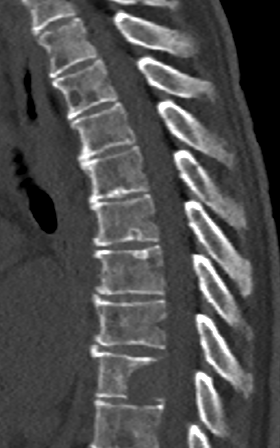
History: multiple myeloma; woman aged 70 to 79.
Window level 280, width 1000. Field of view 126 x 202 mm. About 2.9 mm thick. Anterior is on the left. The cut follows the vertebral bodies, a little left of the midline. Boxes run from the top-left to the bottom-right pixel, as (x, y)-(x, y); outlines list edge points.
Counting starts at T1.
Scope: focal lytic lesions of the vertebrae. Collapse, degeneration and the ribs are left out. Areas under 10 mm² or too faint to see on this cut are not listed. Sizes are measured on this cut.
Sagittal reconstruction of a spine CT, conventional reconstruction; low-dose technique without contrast.
Levels shown: T1 to T10.
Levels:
T1: (22, 0)-(175, 33); T2: (37, 11)-(191, 77); T3: (53, 57)-(212, 118); T4: (72, 100)-(232, 165); T5: (81, 146)-(245, 226); T6: (92, 196)-(251, 294); T7: (95, 246)-(240, 325); T8: (94, 296)-(251, 388); T9: (90, 346)-(225, 435); T10: (91, 400)-(210, 447)
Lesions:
[{"label": "lytic lesion", "size": "7 x 6 mm", "location": "(55, 52)-(67, 67)"},
{"label": "lytic lesion", "size": "7 x 5 mm", "location": "seen as 2 separate areas, of which the first was measured, (70, 90)-(81, 105) and (87, 91)-(95, 101)"},
{"label": "lytic lesion", "size": "10 x 6 mm", "location": "(92, 134)-(112, 149)"},
{"label": "lytic lesion", "size": "6 x 3 mm", "location": "(107, 162)-(117, 173)"},
{"label": "lytic lesion", "size": "10 x 6 mm", "location": "(108, 312)-(121, 334)"},
{"label": "lytic lesion", "size": "26 x 14 mm", "location": "outline (168, 356) (175, 357) (178, 362) (171, 373) (160, 380) (150, 383) (143, 393) (131, 395) (122, 370) (125, 368) (131, 372) (138, 365) (149, 365) (157, 359)", "density": "attenuation near 50 HU"},
{"label": "lytic lesion", "size": "partly visible", "location": "(112, 431)-(134, 447)", "density": "attenuation near 40 HU"}]